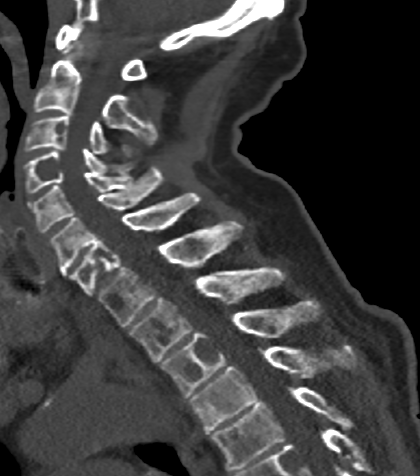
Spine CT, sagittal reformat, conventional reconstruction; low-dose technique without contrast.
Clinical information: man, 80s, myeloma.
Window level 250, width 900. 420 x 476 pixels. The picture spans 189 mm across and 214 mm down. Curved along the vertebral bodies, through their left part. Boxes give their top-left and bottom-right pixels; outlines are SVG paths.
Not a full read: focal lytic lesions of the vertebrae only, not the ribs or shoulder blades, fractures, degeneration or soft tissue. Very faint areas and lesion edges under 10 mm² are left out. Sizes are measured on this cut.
Vertebrae in view: C1 to T6.
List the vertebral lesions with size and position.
| Label | Size on this cut | Position |
|---|---|---|
| osteolytic lesion | 6 x 4 mm | x1=56 y1=122 x2=64 y2=134 |
| osteolytic lesion | 11 x 10 mm | outline M48 158H52L59 163V170L55 178L43 180L36 172V165L39 161Z |
| osteolytic lesion | 5 x 3 mm | x1=62 y1=249 x2=70 y2=257 |
| osteolytic lesion | 8 x 5 mm | seen as 3 separate areas, of which the first was measured, x1=80 y1=265 x2=92 y2=282, x1=95 y1=249 x2=112 y2=260 and x1=96 y1=261 x2=104 y2=270 |
| osteolytic lesion | 9 x 7 mm | x1=106 y1=292 x2=124 y2=310 |
| osteolytic lesion | 14 x 8 mm | outline M152 318H156L167 328L172 330L170 340L165 345L156 338L160 331L152 325Z |
| osteolytic lesion | 9 x 7 mm | x1=184 y1=363 x2=201 y2=381 |
| osteolytic lesion | 13 x 10 mm | outline M200 338L208 339L216 346L217 361H203L197 357L195 353V344Z |
| osteolytic lesion | 11 x 10 mm | outline M288 451H295L302 458V465L295 474L284 469L279 461V457Z |